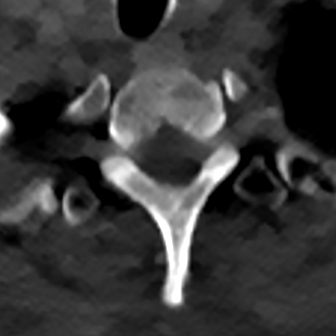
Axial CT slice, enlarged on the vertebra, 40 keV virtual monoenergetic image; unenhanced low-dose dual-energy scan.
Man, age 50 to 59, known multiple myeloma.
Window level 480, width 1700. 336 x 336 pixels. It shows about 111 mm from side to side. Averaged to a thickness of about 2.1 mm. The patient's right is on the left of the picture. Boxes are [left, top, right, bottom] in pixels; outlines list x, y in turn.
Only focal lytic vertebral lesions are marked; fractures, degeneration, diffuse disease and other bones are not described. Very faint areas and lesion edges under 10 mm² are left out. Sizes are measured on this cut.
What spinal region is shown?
Thoracic spine.
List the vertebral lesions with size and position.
- Focal osteolytic lesion, 0.7 x 0.4 cm, at [119, 95, 136, 112].